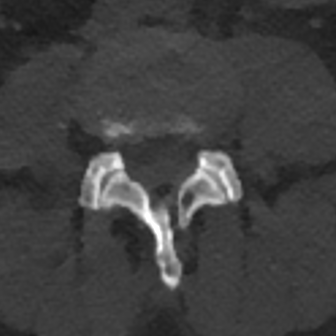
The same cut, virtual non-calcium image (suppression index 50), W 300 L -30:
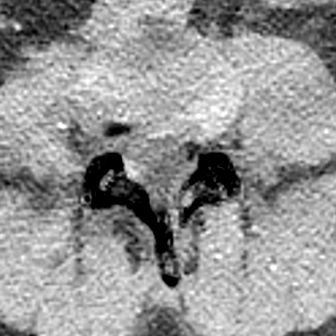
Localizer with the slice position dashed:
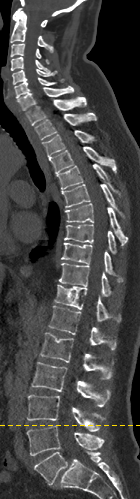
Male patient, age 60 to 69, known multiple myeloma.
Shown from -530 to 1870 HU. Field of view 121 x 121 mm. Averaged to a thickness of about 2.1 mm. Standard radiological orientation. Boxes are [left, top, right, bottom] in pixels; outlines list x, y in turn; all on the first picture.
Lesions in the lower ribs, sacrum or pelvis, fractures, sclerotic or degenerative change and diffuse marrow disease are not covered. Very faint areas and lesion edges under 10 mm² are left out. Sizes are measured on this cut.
First image: spine CT, axial close-up, virtual monoenergetic reconstruction at 40 keV; low-dose, no contrast.
Levels in the slice: L3 and L4.
Spine lesions on this image:
No lytic lesion was outlined on this cut.